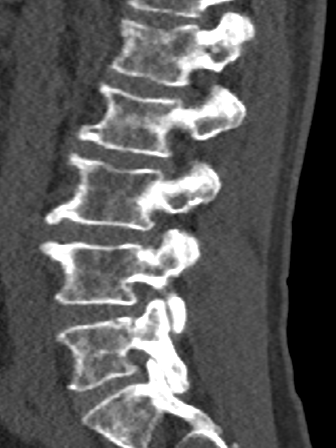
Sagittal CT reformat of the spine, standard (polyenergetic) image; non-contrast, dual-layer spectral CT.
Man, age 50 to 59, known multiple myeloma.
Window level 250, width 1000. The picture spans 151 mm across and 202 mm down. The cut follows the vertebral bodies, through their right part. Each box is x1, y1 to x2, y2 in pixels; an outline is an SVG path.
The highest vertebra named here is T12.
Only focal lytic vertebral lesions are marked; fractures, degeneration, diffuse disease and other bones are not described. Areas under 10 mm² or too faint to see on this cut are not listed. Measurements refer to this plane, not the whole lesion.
The image shows T12 to L5.
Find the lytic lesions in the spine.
- 0.6 x 0.5 cm osteolytic lesion, at x1=123 y1=58 x2=133 y2=68.
- 1.1 x 0.8 cm osteolytic lesion, in 2 parts (size of the first), x1=169 y1=33 x2=188 y2=55 and x1=144 y1=53 x2=162 y2=68.
- 2.9 x 2.1 cm osteolytic lesion, outline M113 96H121L140 103L150 104L156 109H165L163 114L156 116L154 120H150L147 116L144 118L143 126L156 138V141L149 148L124 144L122 139L127 133L132 138L136 137L134 130L140 123L135 112H129L124 117V120H120L123 109L117 107Z.
- 2.7 x 2.0 cm osteolytic lesion, outline M101 166L109 173L127 174L122 188L116 192L129 194L125 201L124 213L129 215L126 220L113 219L119 205L116 198L106 201L102 209V217L94 218L85 215L89 208L86 195L95 188L90 184V174Z.
- 1.1 x 0.7 cm osteolytic lesion, at x1=132 y1=175 x2=153 y2=192.
- 2.5 x 1.6 cm osteolytic lesion, outline M116 249L124 250L121 264L123 271L127 274L126 277L118 280H103L97 283L99 285H85L75 275L79 267L77 259L81 250H89L91 258L96 264L101 258Z.
- 1.4 x 0.7 cm osteolytic lesion, in 2 parts (size of the first), outline M111 350H114L116 354V359L110 362L112 368L103 375H95V368L100 367L99 361Z and x1=69 y1=334 x2=76 y2=341.